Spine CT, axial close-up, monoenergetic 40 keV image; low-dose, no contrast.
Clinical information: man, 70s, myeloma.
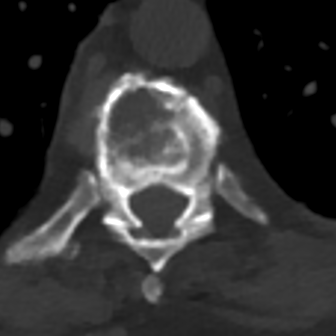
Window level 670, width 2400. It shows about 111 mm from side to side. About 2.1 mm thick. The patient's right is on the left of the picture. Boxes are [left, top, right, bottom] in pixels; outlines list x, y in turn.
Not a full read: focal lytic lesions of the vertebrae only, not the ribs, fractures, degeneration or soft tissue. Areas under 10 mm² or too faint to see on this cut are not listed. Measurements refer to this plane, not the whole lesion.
Region: thoracic spine.
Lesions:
20 x 14 mm focal lytic lesion, at [110, 88, 168, 140].